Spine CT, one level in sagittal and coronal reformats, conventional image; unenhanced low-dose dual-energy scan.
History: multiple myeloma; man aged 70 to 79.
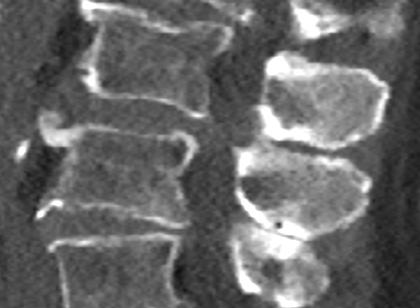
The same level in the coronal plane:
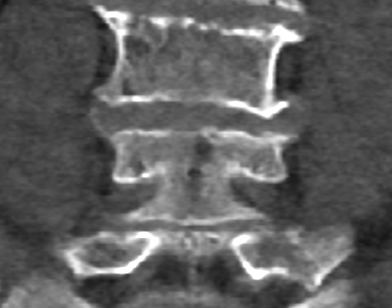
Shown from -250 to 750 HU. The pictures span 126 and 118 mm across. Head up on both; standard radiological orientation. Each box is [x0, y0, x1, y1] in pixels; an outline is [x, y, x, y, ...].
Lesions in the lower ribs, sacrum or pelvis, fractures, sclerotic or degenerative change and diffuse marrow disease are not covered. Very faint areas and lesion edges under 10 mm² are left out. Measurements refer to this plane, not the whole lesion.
The pictures show the lumbar spine.
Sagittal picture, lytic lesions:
| Finding | Size | Location |
|---|---|---|
| focal osteolytic lesion | 7 x 5 mm | [164, 141, 182, 159] |
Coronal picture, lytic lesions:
| Finding | Size | Location |
|---|---|---|
| focal osteolytic lesion | 8 x 5 mm | [126, 36, 148, 57] |
| focal osteolytic lesion | 4 x 3 mm | [188, 168, 200, 180] |
| focal osteolytic lesion | 5 x 4 mm | [194, 141, 211, 154] |
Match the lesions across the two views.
Sagittal [164, 141, 182, 159] matches coronal [194, 141, 211, 154]; AP 6 mm, transverse 5 mm, craniocaudal 6 mm.